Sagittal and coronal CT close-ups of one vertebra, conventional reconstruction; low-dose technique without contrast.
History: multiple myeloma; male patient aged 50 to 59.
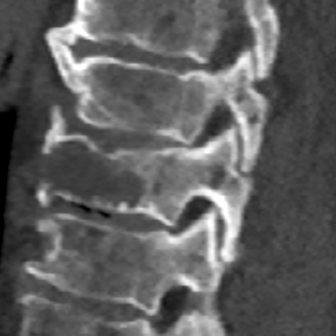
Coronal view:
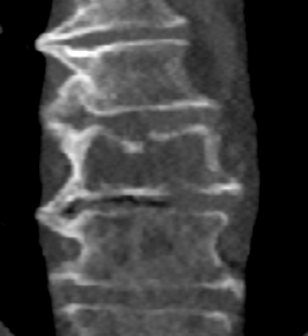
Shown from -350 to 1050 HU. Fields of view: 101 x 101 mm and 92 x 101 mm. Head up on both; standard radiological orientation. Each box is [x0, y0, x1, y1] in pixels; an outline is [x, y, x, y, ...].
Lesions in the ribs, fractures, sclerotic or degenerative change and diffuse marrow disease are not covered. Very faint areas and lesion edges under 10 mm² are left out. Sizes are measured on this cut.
Thoracic spine.
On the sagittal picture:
8 x 4 mm focal lytic lesion, at [155, 14, 175, 32]. 6 x 3 mm focal lytic lesion, at [133, 94, 149, 106]. 30 x 16 mm focal lytic lesion, outline [65, 142, 85, 145, 114, 175, 137, 177, 142, 193, 136, 203, 131, 206, 113, 197, 84, 200, 67, 189, 53, 188, 49, 180, 52, 153]. 6 x 3 mm focal lytic lesion, at [211, 169, 223, 186]. 5 x 3 mm focal lytic lesion, at [88, 228, 102, 238]. Partly visible focal lytic lesion, outline [43, 312, 51, 312, 57, 318, 57, 322, 51, 327, 51, 335, 29, 335, 30, 332, 38, 333, 42, 329]. Partly visible focal lytic lesion, at [95, 326, 119, 335].
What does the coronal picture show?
Focal lytic lesion, 8 x 5 mm, at [133, 55, 158, 70]. 11 x 5 mm focal lytic lesion, at [146, 87, 181, 104]. 37 x 17 mm focal lytic lesion, outline [142, 135, 160, 142, 184, 135, 198, 136, 204, 146, 204, 182, 181, 180, 170, 188, 162, 182, 134, 186, 100, 181, 90, 189, 91, 144, 103, 136, 109, 146, 138, 155, 146, 151]. Focal lytic lesion, 9 x 4 mm, at [101, 217, 129, 230]. Focal lytic lesion, 10 x 9 mm, at [140, 227, 171, 258]. Focal lytic lesion, 10 x 6 mm, at [192, 261, 223, 282]. Focal lytic lesion, partly visible, at [84, 309, 119, 335]. Focal lytic lesion, 4 x 3 mm, at [189, 315, 200, 326].
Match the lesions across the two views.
Sagittal [49, 142, 142, 206] matches coronal [88, 135, 204, 190]; AP 28 mm, transverse 35 mm, craniocaudal 19 mm.
The lesion at [88, 228, 102, 238] (sagittal) is the one at [101, 217, 129, 230] (coronal): 4 mm front to back, 8 mm side to side, 4 mm tall.